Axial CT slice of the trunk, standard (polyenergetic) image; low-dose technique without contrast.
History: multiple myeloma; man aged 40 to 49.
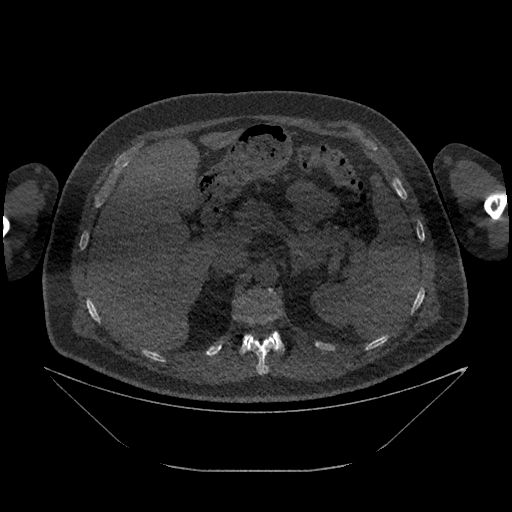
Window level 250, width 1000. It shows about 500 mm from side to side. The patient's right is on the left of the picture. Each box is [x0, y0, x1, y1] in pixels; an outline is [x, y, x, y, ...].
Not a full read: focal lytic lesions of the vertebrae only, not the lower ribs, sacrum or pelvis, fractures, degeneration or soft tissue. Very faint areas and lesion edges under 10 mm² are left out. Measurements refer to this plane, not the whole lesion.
Thoracic and lumbar spine.
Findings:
No lytic lesion is recorded on this cut.